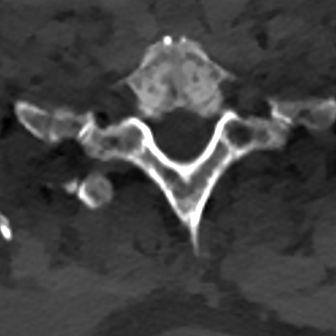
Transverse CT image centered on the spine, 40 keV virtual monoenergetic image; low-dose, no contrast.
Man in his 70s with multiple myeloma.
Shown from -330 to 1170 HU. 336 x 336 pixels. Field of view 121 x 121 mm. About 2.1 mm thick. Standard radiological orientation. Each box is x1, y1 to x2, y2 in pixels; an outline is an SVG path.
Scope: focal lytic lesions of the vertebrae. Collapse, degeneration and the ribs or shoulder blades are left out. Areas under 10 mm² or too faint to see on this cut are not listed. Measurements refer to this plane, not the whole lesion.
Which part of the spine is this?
Cervical and thoracic spine.
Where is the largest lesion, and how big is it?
- Osteolytic lesion, 7 x 3 mm, at x1=185 y1=53 x2=203 y2=65.